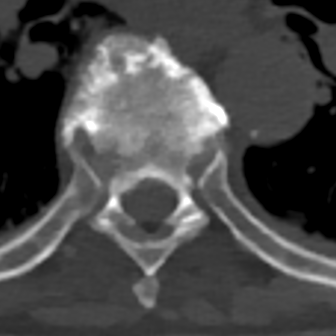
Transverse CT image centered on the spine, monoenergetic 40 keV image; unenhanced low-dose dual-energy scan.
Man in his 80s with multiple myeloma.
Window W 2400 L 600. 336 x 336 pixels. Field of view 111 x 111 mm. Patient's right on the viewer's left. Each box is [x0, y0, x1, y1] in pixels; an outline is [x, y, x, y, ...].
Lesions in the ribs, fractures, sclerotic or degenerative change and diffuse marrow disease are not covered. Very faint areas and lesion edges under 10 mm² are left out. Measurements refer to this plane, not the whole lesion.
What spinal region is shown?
Thoracic spine.
Levels in the slice: T6, T7 and T8.
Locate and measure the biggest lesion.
No lytic lesion was outlined on this cut.